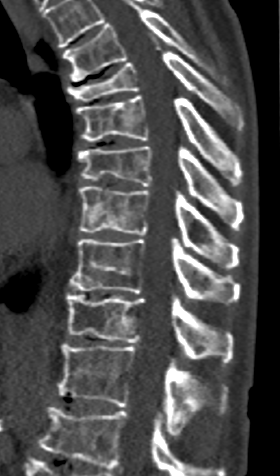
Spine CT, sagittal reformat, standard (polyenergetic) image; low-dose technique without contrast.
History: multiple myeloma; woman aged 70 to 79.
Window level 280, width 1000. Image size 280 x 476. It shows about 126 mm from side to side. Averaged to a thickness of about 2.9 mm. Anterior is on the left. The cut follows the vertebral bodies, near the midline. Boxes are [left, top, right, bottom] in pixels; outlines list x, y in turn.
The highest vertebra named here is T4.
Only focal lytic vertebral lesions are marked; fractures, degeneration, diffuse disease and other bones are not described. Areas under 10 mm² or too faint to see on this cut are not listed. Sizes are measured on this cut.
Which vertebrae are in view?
Vertebrae in view: T4 to L2.
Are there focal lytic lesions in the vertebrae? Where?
14 x 8 mm focal lytic lesion, outline [59, 8, 61, 9, 58, 17, 59, 22, 62, 22, 68, 16, 71, 17, 69, 24, 75, 28, 69, 34, 64, 34, 59, 31, 49, 15, 49, 13, 55, 12].
Partly shown focal lytic lesion, at [78, 0, 91, 11].
6 x 4 mm focal lytic lesion, at [79, 54, 88, 64].
9 x 7 mm focal lytic lesion, at [105, 41, 119, 60].
5 x 4 mm focal lytic lesion, at [113, 116, 121, 127].
10 x 7 mm focal lytic lesion, at [92, 155, 112, 170].
8 x 6 mm focal lytic lesion, at [122, 153, 136, 169].
4 x 3 mm focal lytic lesion, at [138, 171, 145, 179].
20 x 5 mm focal lytic lesion, in 2 parts (size of the first), outline [137, 243, 140, 244, 138, 251, 142, 257, 142, 261, 136, 272, 138, 280, 136, 285, 133, 286, 128, 279, 133, 274, 133, 246] and [83, 246, 99, 274].
17 x 12 mm focal lytic lesion, at [74, 303, 110, 330].
9 x 6 mm focal lytic lesion, in 2 parts (size of the first), [96, 435, 108, 454] and [52, 432, 59, 443].